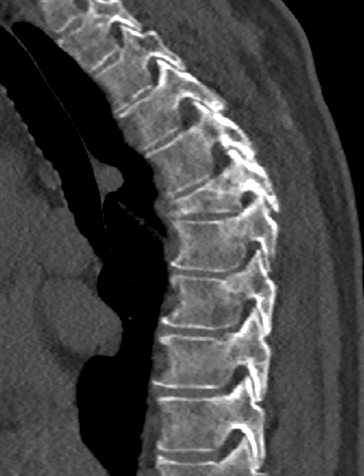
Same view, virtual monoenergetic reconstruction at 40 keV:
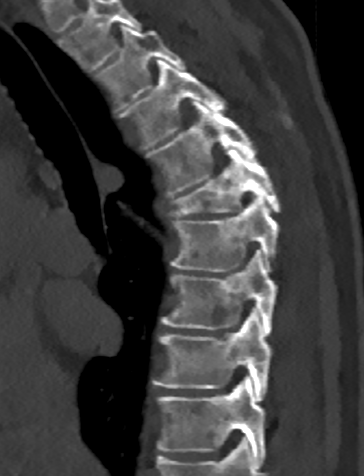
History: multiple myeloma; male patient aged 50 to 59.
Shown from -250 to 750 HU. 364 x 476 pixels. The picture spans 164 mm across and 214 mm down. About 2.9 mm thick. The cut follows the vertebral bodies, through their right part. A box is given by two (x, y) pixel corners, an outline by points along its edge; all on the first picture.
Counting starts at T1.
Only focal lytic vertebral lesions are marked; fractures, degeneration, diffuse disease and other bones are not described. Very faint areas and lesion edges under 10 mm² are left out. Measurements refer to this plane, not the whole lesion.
Top picture: sagittal reconstruction of a spine CT, standard (polyenergetic) image; low-dose, no contrast.
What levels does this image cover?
Levels shown: T1 to T11.
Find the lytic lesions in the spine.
Lytic lesion, 0.6 x 0.4 cm, at (83, 51)-(93, 61).
Lytic lesion, 0.6 x 0.4 cm, at (129, 82)-(139, 92).
Lytic lesion, 1.0 x 0.5 cm, at (159, 112)-(178, 124).
Lytic lesion, 0.7 x 0.4 cm, at (198, 192)-(210, 207).
Lytic lesion, 1.1 x 0.7 cm, at (211, 301)-(227, 325).